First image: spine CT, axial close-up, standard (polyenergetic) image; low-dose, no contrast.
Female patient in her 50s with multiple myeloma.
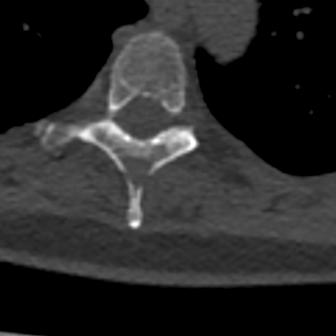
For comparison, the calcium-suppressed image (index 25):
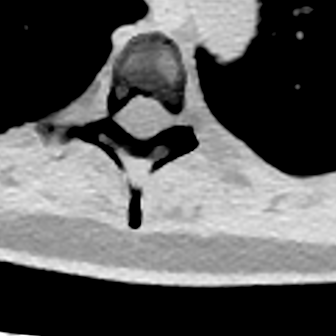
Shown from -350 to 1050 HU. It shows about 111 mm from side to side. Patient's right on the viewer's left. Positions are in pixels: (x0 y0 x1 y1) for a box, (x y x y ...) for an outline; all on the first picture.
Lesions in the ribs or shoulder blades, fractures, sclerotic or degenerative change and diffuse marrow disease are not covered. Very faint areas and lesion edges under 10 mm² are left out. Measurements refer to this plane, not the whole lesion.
Region: thoracic spine.
Recorded lesions:
10 x 8 mm osteolytic lesion, at (124 156 150 183).
In all, one osteolytic lesion on this image.